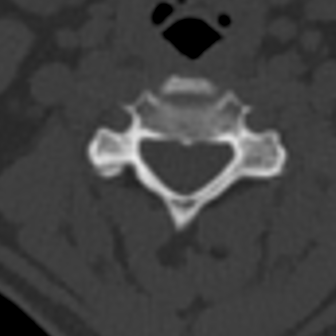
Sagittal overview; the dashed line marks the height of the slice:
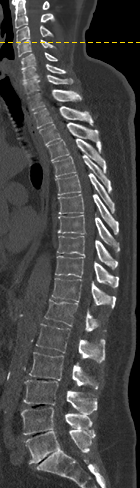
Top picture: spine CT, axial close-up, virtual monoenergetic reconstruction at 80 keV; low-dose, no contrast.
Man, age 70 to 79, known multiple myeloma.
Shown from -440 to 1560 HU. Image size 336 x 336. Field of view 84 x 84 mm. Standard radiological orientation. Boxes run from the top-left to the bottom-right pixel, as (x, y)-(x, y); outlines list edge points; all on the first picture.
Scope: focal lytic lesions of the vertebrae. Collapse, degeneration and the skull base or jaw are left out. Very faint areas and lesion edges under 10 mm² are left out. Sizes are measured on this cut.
Levels in the slice: C3 and C4.
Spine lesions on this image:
No focal lytic lesion is marked on this image.